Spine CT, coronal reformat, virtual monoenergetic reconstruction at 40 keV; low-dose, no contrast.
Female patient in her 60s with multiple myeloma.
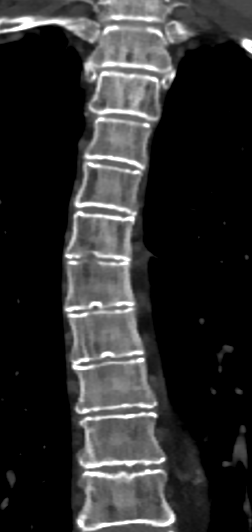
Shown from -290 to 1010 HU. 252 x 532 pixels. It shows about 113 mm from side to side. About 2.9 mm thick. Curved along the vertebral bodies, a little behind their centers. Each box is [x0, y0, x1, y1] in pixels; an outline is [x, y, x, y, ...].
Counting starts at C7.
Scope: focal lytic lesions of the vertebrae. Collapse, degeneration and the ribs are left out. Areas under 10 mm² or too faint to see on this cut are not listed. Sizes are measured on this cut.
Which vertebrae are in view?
Levels shown: C7 to T10.
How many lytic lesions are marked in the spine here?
Nine lytic lesions.
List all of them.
Lytic lesion, 8 x 4 mm, at [96, 90, 105, 106].
Lytic lesion, 7 x 3 mm, at [148, 95, 154, 110].
Lytic lesion, 16 x 6 mm, outline [92, 169, 97, 171, 94, 194, 92, 194, 88, 200, 81, 201, 80, 198, 87, 185, 89, 172].
Lytic lesion, 8 x 4 mm, at [79, 238, 94, 248].
Lytic lesion, 6 x 3 mm, at [83, 264, 89, 275].
Lytic lesion, 11 x 3 mm, seen as 2 separate areas, of which the first was measured, [85, 334, 92, 357] and [93, 342, 99, 353].
Lytic lesion, 8 x 5 mm, at [127, 423, 138, 439].
Lytic lesion, 4 x 3 mm, at [107, 505, 116, 513].
Lytic lesion, 20 x 12 mm, outline [137, 481, 144, 484, 146, 489, 151, 489, 154, 486, 153, 483, 156, 484, 155, 488, 161, 499, 160, 507, 162, 510, 160, 517, 154, 517, 156, 511, 156, 506, 154, 504, 150, 504, 144, 510, 149, 516, 137, 517, 137, 504, 141, 502, 135, 496, 135, 482].